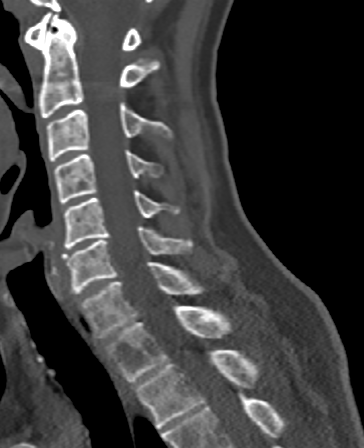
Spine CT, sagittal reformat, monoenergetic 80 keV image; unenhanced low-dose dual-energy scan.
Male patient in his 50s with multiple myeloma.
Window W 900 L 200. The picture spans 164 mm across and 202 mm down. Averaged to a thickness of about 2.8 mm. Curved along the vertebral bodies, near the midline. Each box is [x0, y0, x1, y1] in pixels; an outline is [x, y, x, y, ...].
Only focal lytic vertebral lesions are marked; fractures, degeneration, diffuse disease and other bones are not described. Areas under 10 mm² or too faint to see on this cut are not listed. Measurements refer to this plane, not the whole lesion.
Levels shown: C1 to T3.
Vertebrae:
C1: [24, 14, 140, 50]; C2: [41, 16, 158, 117]; C3: [47, 102, 167, 161]; C4: [55, 152, 161, 201]; C5: [65, 192, 179, 248]; C6: [63, 226, 191, 292]; C7: [82, 262, 228, 337]; T1: [108, 306, 228, 381]; T2: [137, 349, 255, 427]; T3: [162, 397, 283, 447]
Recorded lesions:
[{"label": "osteolytic lesion", "size": "5 x 4 mm", "location": "[78, 182, 87, 190]"},
{"label": "osteolytic lesion", "size": "14 x 8 mm", "location": "seen as 2 separate areas, of which the first was measured, [117, 343, 143, 365] and [143, 339, 156, 354]"},
{"label": "osteolytic lesion", "size": "partly visible", "location": "[182, 428, 196, 447]"},
{"label": "osteolytic lesion", "size": "partly visible", "location": "[207, 437, 226, 447]"}]